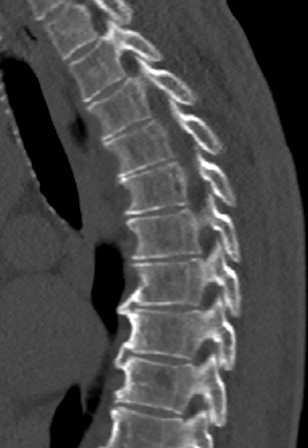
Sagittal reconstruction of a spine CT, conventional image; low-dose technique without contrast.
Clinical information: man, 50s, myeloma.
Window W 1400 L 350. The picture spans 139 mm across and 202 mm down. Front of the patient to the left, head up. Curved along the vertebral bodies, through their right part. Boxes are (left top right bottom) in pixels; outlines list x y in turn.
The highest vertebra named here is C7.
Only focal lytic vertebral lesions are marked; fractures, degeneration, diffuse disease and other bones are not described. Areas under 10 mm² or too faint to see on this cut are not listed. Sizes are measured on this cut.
The image shows C7 to T10.
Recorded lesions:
[{"label": "focal lytic lesion", "size": "5 x 4 mm", "location": "(87 56 96 64)"},
{"label": "focal lytic lesion", "size": "8 x 4 mm", "location": "(127 141 139 157)"},
{"label": "focal lytic lesion", "size": "6 x 5 mm", "location": "(158 237 169 248)"},
{"label": "focal lytic lesion", "size": "10 x 7 mm", "location": "(155 368 171 389)", "density": "attenuation near 20 HU"}]